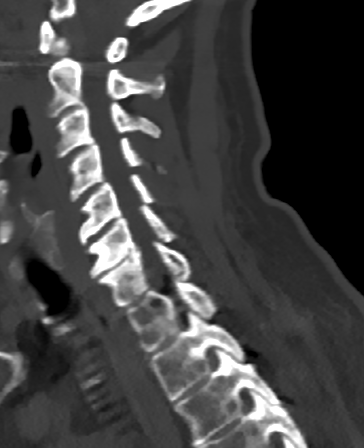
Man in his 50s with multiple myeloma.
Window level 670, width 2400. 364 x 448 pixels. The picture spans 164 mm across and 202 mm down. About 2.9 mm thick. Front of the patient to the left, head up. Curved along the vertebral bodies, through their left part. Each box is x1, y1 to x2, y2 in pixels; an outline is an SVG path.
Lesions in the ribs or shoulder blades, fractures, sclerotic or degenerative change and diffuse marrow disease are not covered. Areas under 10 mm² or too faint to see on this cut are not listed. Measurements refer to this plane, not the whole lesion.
Spine CT, sagittal reformat, monoenergetic 40 keV image; low-dose technique without contrast.
Vertebrae in view: C1 to T4.
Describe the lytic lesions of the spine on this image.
[{"label": "focal osteolytic lesion", "size": "6 x 4 mm", "location": "x1=121 y1=288 x2=132 y2=297"},
{"label": "focal osteolytic lesion", "size": "8 x 7 mm", "location": "in 3 parts (size of the first), x1=142 y1=329 x2=159 y2=344, x1=136 y1=308 x2=152 y2=325 and x1=150 y1=299 x2=160 y2=306"},
{"label": "focal osteolytic lesion", "size": "17 x 11 mm", "location": "x1=157 y1=359 x2=185 y2=386"},
{"label": "focal osteolytic lesion", "size": "19 x 14 mm", "location": "in 2 parts (size of the first), outline M197 396H206L210 400H217V404L215 405L218 408L217 410L225 415L223 419H220L217 422V426L207 431L205 435L199 431L203 427V421L195 417V413L189 411L186 406L192 397Z and x1=226 y1=401 x2=236 y2=412"},
{"label": "focal osteolytic lesion", "size": "partly shown", "location": "x1=209 y1=432 x2=244 y2=447"}]